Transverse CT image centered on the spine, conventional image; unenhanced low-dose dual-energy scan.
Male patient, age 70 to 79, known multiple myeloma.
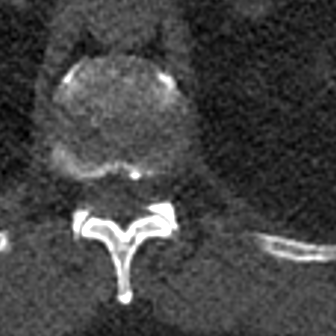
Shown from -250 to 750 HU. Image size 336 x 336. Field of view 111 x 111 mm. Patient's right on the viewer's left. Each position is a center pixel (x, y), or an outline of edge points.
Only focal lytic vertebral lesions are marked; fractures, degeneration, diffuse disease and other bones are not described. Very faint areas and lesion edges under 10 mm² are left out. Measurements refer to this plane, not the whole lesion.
The slice lies in the thoracic and lumbar spine.
Findings:
No focal lytic lesion is marked on this image.